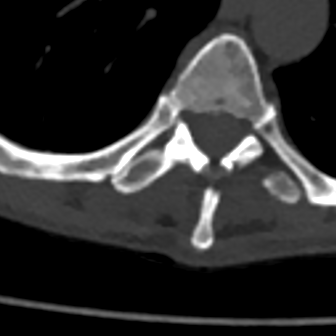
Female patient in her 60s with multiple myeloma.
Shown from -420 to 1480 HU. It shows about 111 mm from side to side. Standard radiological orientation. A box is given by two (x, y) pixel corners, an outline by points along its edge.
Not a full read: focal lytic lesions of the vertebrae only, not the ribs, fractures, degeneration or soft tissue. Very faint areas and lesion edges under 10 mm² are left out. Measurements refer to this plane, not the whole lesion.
Axial CT of the spine, zoomed in, monoenergetic 40 keV image; unenhanced low-dose dual-energy scan.
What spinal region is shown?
Region: thoracic spine.
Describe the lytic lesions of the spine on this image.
No lytic lesion was outlined on this cut.